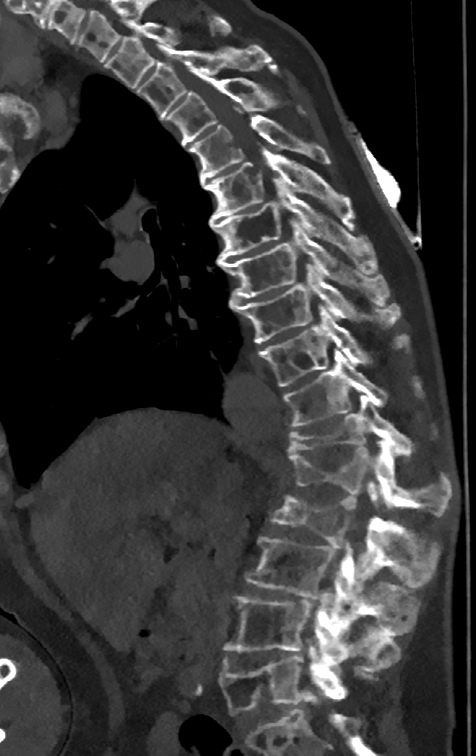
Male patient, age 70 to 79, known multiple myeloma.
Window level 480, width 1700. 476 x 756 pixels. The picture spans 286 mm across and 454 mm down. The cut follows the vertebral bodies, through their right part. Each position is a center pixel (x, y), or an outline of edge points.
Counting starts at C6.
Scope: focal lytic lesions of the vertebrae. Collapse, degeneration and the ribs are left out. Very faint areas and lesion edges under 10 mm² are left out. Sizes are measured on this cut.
Sagittal reconstruction of a spine CT, virtual monoenergetic reconstruction at 40 keV; low-dose, no contrast.
Vertebrae in view: C6 to L5.
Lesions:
| Finding | Size | Location |
|---|---|---|
| focal lytic lesion | 8 x 6 mm | center (60, 16) |
| focal lytic lesion | 6 x 5 mm | center (91, 36) |
| focal lytic lesion | 6 x 3 mm | center (103, 44) |
| focal lytic lesion | 6 x 4 mm | center (116, 65) |
| focal lytic lesion | 16 x 8 mm | center (158, 93) |
| focal lytic lesion | 5 x 3 mm | center (168, 90) |
| focal lytic lesion | 16 x 10 mm | center (199, 119) |
| focal lytic lesion | 15 x 7 mm | center (240, 86) |
| focal lytic lesion | 15 x 11 mm | center (238, 189) |
| focal lytic lesion | 11 x 7 mm | center (250, 175) |
| focal lytic lesion | 29 x 17 mm | outline (268, 208) (270, 208) (274, 219) (274, 234) (264, 234) (259, 237) (259, 241) (249, 240) (242, 246) (240, 244) (243, 240) (235, 235) (238, 228) (237, 225) (244, 218) (259, 216) |
| focal lytic lesion | 20 x 15 mm | center (257, 274) |
| focal lytic lesion | 17 x 13 mm | outline (260, 306) (270, 307) (273, 313) (277, 313) (280, 316) (280, 319) (278, 321) (267, 321) (270, 327) (270, 331) (268, 333) (266, 333) (263, 330) (263, 326) (266, 324) (263, 322) (261, 318) (258, 317) (258, 309) |
| focal lytic lesion | 11 x 9 mm | center (290, 309) |
| focal lytic lesion | 23 x 18 mm | outline (291, 348) (295, 348) (307, 354) (311, 359) (312, 365) (308, 368) (301, 368) (293, 361) (289, 354) (285, 359) (285, 362) (297, 373) (286, 373) (284, 375) (285, 377) (282, 379) (279, 373) (280, 369) (278, 367) (280, 363) (275, 360) (275, 356) (281, 352) (281, 349) (287, 352) |
| focal lytic lesion | 11 x 6 mm | center (305, 403) |
| focal lytic lesion | 8 x 4 mm | center (342, 436) |
| focal lytic lesion | 27 x 18 mm | outline (283, 554) (289, 555) (296, 561) (312, 562) (313, 564) (301, 564) (294, 566) (298, 570) (303, 571) (299, 581) (295, 583) (279, 583) (274, 580) (277, 576) (284, 575) (285, 573) (279, 573) (277, 569) (269, 566) (268, 564) (275, 561) |
| focal lytic lesion | 28 x 23 mm | outline (265, 606) (270, 612) (274, 610) (281, 612) (279, 615) (280, 627) (278, 630) (281, 635) (281, 641) (277, 642) (273, 640) (275, 633) (273, 625) (269, 626) (267, 637) (262, 642) (255, 638) (253, 639) (253, 643) (245, 641) (245, 626) (250, 610) (254, 608) (260, 611) |
| focal lytic lesion | 27 x 17 mm | outline (262, 675) (265, 675) (267, 684) (265, 685) (262, 682) (259, 682) (254, 687) (249, 696) (249, 704) (244, 706) (234, 706) (227, 692) (229, 685) (238, 679) (251, 679) |